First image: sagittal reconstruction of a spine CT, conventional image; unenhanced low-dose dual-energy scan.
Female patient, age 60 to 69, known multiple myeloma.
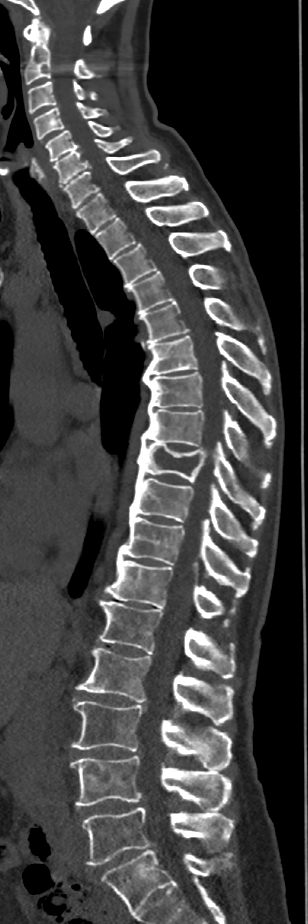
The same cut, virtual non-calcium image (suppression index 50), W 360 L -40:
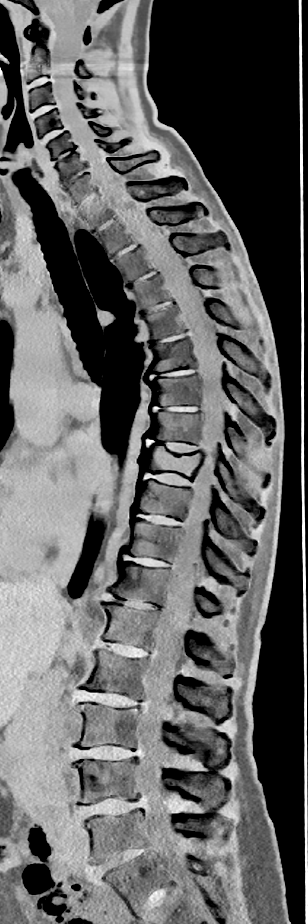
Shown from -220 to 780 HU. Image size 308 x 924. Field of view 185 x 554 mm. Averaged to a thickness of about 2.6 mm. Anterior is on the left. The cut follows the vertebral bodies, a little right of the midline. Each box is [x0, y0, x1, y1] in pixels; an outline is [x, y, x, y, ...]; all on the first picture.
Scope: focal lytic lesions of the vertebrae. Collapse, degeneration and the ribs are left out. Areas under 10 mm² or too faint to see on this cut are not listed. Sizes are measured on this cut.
The image shows C1 to L5.
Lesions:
6 x 5 mm lytic lesion, at [42, 65, 49, 72]. Lytic lesion, 27 x 14 mm, outline [160, 448, 162, 448, 173, 458, 192, 457, 198, 455, 197, 463, 192, 468, 189, 475, 176, 469, 163, 469, 157, 465, 154, 460, 154, 454]; about 30 HU inside. 4 x 3 mm lytic lesion, at [102, 775, 108, 780].
Total: three lytic lesions. The largest measures 27 x 14 mm.